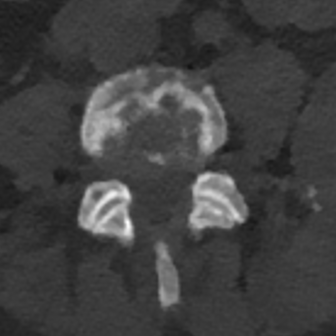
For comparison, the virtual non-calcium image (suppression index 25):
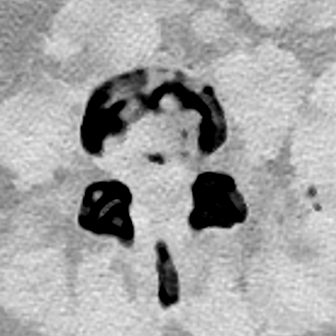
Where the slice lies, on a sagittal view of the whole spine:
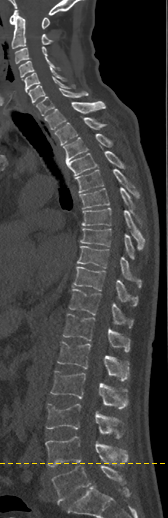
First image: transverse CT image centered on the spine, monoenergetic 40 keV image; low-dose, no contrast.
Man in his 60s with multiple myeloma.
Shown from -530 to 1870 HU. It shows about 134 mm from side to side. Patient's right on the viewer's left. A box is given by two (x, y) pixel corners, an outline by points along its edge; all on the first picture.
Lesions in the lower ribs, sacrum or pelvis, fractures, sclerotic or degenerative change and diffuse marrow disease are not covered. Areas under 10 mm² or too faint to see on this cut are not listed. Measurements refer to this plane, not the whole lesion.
The slice cuts parts of L4 and L5.
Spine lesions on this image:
No lytic lesion is recorded on this cut.